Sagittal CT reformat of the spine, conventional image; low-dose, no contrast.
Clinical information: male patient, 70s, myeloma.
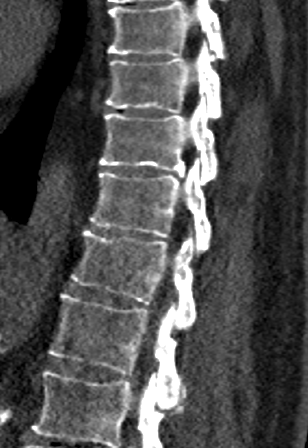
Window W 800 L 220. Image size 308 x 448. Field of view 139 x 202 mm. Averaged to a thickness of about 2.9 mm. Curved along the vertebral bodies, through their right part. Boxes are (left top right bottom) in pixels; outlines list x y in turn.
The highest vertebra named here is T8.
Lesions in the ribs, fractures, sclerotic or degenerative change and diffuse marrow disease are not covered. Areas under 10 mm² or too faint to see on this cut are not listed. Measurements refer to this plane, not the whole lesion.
Vertebrae in view: T8 to L2.
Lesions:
No lytic lesion was outlined on this cut.